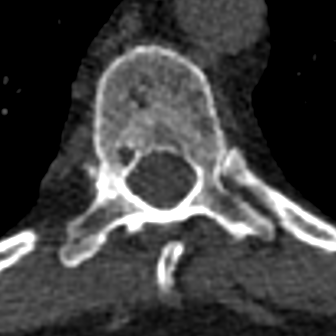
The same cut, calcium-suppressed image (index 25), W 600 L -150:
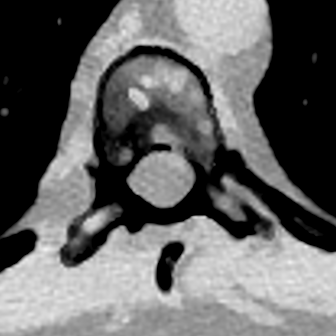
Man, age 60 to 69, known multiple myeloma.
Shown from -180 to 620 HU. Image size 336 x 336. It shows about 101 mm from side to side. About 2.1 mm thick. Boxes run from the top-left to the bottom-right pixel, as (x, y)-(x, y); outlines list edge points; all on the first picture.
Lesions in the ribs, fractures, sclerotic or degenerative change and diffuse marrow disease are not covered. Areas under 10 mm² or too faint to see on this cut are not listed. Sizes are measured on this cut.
First image: axial CT slice, enlarged on the vertebra, conventional reconstruction; low-dose, no contrast.
Thoracic spine.
The slice cuts parts of T9 and T10.
T10 lies at (60, 46)-(274, 266).
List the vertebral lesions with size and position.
[{"label": "focal osteolytic lesion", "size": "6 x 4 mm", "location": "(119, 147)-(131, 165)"},
{"label": "focal osteolytic lesion", "size": "8 x 4 mm", "location": "(129, 88)-(149, 107)"}]